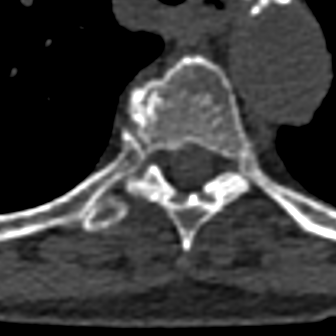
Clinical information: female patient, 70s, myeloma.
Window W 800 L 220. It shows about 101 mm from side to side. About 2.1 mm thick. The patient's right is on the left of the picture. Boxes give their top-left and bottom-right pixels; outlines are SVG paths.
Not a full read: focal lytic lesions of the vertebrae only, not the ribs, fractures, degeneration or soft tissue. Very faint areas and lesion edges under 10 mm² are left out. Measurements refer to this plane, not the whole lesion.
Spine CT, axial close-up, conventional image; non-contrast, dual-layer spectral CT.
Thoracic spine.
Recorded lesions:
Lytic lesion, 6 mm, at x1=178 y1=208 x2=199 y2=227. Lytic lesion, 16 mm, outline M196 65L214 72L218 82L228 93L227 103H214L212 95L206 90L198 93L181 90L180 83L195 76L193 67Z.
Summary: two lytic lesions. Largest: 16 mm.